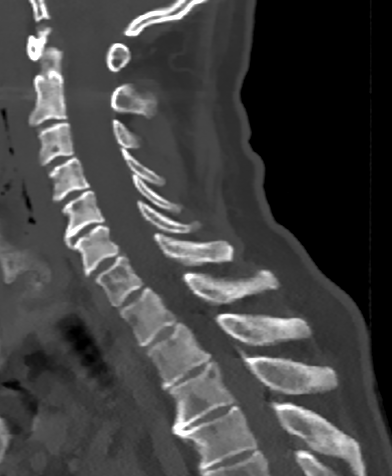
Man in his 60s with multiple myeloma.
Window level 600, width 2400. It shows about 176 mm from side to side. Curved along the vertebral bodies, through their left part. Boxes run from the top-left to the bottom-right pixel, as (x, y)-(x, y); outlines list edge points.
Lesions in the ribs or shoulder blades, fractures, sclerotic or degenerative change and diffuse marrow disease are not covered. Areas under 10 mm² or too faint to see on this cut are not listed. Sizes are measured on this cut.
Sagittal reconstruction of a spine CT, virtual monoenergetic reconstruction at 40 keV; low-dose, no contrast.
Levels shown: C1 to T5.
Vertebrae:
C1: (27, 32)-(130, 71); C2: (29, 32)-(156, 124); C3: (39, 120)-(137, 164); C4: (49, 148)-(162, 199); C5: (64, 174)-(181, 245); C6: (71, 202)-(199, 274); C7: (96, 233)-(232, 306); T1: (120, 271)-(277, 345); T2: (148, 314)-(310, 386); T3: (170, 357)-(336, 430); T4: (176, 404)-(364, 475); T5: (203, 451)-(331, 475)
Lesions:
[{"label": "osteolytic lesion", "size": "0.9 x 0.4 cm", "location": "(101, 274)-(119, 291)"},
{"label": "osteolytic lesion", "size": "0.4 x 0.3 cm", "location": "(115, 267)-(123, 274)"},
{"label": "osteolytic lesion", "size": "0.6 x 0.3 cm", "location": "(129, 314)-(136, 325)"},
{"label": "osteolytic lesion", "size": "0.6 x 0.3 cm", "location": "(159, 354)-(165, 365)"},
{"label": "osteolytic lesion", "size": "0.9 x 0.6 cm", "location": "(190, 394)-(206, 409)"},
{"label": "osteolytic lesion", "size": "partly shown", "location": "(225, 471)-(249, 475)"},
{"label": "osteolytic lesion", "size": "0.6 x 0.2 cm", "location": "(249, 463)-(259, 473)"}]